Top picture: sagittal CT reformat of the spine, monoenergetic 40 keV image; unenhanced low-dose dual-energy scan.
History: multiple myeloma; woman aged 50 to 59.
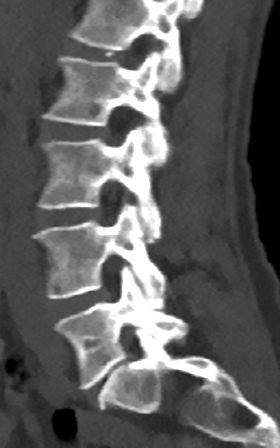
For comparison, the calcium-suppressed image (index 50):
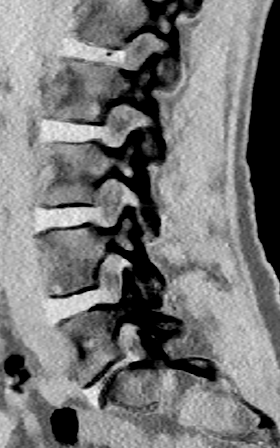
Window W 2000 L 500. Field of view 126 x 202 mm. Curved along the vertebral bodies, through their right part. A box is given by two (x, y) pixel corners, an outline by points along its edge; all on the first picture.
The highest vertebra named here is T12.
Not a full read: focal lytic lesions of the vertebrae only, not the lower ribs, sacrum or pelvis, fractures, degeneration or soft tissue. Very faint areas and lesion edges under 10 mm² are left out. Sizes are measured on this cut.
The image shows T12 to L5.
Vertebrae:
T12: (185, 0)-(201, 18)
L1: (70, 0)-(184, 91)
L2: (44, 52)-(166, 165)
L3: (37, 127)-(160, 241)
L4: (35, 204)-(164, 308)
L5: (55, 267)-(186, 388)
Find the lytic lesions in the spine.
Focal osteolytic lesion, 6 by 4 mm, at (89, 105)-(99, 115).